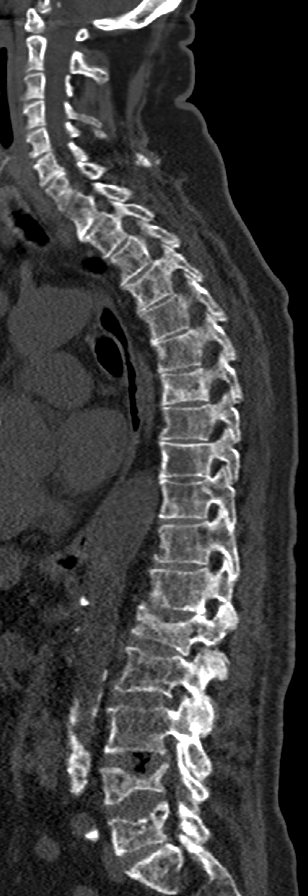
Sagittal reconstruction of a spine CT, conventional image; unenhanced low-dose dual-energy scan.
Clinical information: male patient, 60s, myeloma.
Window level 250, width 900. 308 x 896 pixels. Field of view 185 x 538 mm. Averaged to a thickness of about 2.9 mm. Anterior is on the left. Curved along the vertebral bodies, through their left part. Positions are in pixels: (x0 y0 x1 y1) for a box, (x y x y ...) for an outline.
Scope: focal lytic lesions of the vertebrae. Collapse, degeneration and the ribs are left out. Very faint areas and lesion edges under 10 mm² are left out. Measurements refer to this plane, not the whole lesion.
Vertebrae in view: C1 to L5.
Lesions:
Osteolytic lesion, 6 x 2 mm, at (43 167 47 175). 5 x 3 mm osteolytic lesion, in 2 parts (size of the first), (73 204 80 208) and (75 212 81 217). Osteolytic lesion, 12 x 4 mm, at (96 232 109 249). Osteolytic lesion, 8 x 4 mm, at (129 258 138 267). Osteolytic lesion, 12 x 11 mm, at (135 281 152 299); about 70 HU inside. Osteolytic lesion, 6 x 3 mm, at (162 319 168 327). 14 x 11 mm osteolytic lesion, at (169 413 186 433); about 80 HU inside. 20 x 15 mm osteolytic lesion, at (166 447 191 472); about 40 HU inside. Osteolytic lesion, 9 x 4 mm, at (186 485 192 499). Osteolytic lesion, 6 x 4 mm, at (199 527 206 535). Osteolytic lesion, 8 x 4 mm, at (189 625 197 637). Osteolytic lesion, 32 x 17 mm, outline (121 708 129 708 134 711 150 709 154 713 151 724 160 724 160 717 167 724 167 729 147 735 142 733 134 735 128 731 120 734 116 723 116 713); about 60 HU inside. 5 x 4 mm osteolytic lesion, at (117 775 123 782). 14 x 9 mm osteolytic lesion, at (119 823 139 837); about 130 HU inside.
In all, 14 osteolytic lesions on this image. Largest: 32 x 17 mm.